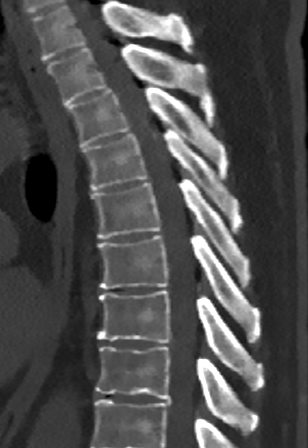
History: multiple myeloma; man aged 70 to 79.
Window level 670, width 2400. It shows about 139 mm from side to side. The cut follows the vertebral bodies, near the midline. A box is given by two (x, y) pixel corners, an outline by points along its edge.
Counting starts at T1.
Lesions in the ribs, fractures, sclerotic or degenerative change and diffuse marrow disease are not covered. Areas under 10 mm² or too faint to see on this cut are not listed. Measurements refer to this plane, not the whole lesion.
Spine CT, sagittal reformat, monoenergetic 40 keV image; unenhanced low-dose dual-energy scan.
Levels shown: T1 to T10.
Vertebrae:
T1: (23, 0)-(63, 12); T2: (34, 0)-(191, 59); T3: (47, 45)-(213, 123); T4: (69, 87)-(226, 178); T5: (83, 129)-(241, 230); T6: (91, 179)-(248, 286); T7: (97, 236)-(259, 341); T8: (97, 292)-(263, 390); T9: (95, 348)-(257, 432); T10: (90, 401)-(233, 447)
Findings:
No lytic lesion was outlined on this cut.